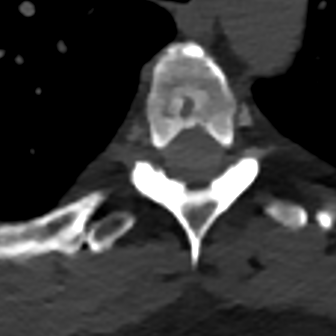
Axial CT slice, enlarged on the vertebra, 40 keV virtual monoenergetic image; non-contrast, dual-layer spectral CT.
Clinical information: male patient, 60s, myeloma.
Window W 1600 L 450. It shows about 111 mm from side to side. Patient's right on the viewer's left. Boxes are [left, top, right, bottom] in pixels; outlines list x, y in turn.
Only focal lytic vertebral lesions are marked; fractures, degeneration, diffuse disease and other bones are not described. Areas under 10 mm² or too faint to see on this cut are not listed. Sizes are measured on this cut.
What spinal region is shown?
The slice lies in the thoracic spine.
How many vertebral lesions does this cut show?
One focal osteolytic lesion.
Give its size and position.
- Focal osteolytic lesion, 7 mm, at [180, 96, 194, 116].